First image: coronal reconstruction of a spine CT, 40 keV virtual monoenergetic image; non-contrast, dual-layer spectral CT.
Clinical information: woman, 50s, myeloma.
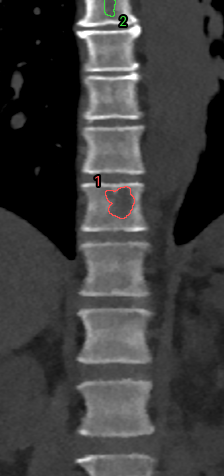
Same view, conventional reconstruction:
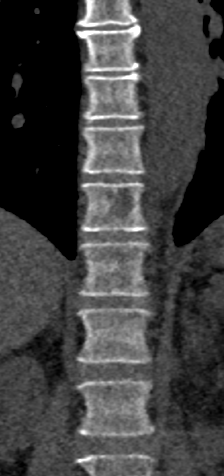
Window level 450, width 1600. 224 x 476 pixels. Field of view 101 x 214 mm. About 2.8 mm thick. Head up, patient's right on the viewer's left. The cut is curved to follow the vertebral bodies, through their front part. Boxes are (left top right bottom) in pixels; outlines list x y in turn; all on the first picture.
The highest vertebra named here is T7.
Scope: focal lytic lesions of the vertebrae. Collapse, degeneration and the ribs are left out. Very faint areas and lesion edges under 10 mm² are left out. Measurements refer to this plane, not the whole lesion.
Vertebrae in view: T7 to L3.
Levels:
T7: (79 0 135 26)
T8: (77 26 139 71)
T9: (83 74 141 118)
T10: (83 127 143 173)
T11: (81 182 145 230)
T12: (81 242 147 295)
L1: (78 309 150 362)
L2: (77 380 153 435)
L3: (77 455 153 475)
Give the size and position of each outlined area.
1. Lytic lesion, 14 x 12 mm, at (106 187 133 217).
2. Partly visible lytic lesion, at (105 0 114 15).